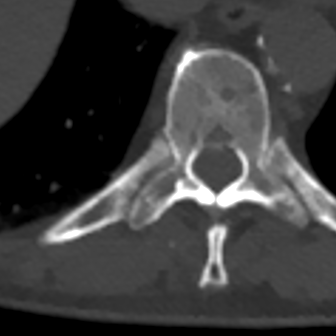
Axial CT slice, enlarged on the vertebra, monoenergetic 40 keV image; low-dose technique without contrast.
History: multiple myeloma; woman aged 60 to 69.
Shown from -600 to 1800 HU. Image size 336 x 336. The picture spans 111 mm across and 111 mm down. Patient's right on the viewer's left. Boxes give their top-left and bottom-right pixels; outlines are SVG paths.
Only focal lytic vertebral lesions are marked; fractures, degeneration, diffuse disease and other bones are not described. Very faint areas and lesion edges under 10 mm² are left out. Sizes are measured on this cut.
Thoracic spine.
The vertebra's cross-section is at x1=129 y1=49 x2=307 y2=228.
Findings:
[{"label": "focal osteolytic lesion", "size": "5 x 4 mm", "location": "x1=221 y1=89 x2=235 y2=101"}]